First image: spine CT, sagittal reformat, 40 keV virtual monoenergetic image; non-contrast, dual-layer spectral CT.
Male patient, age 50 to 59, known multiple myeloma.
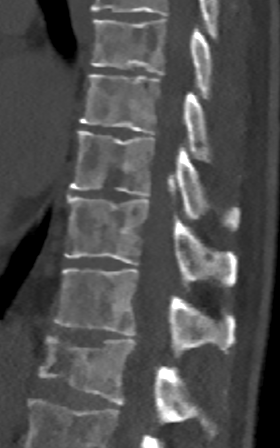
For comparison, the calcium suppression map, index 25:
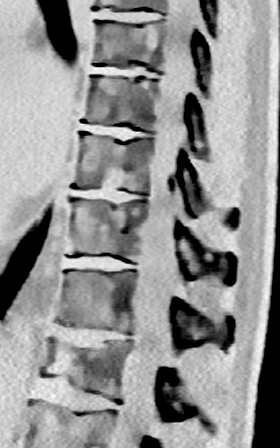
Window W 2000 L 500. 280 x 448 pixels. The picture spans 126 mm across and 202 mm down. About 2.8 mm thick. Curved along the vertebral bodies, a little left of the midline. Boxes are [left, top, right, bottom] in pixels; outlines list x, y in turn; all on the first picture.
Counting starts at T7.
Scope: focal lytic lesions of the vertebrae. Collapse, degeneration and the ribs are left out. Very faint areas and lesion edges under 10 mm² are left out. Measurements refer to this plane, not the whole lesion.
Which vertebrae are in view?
Levels shown: T7 to L2.
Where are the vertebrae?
T7: [92, 0, 218, 37]; T8: [92, 19, 210, 95]; T9: [80, 75, 208, 159]; T10: [71, 130, 238, 229]; T11: [65, 197, 236, 285]; T12: [55, 269, 234, 354]; L1: [39, 336, 215, 433]; L2: [24, 400, 158, 447]
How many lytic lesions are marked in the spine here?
Six osteolytic lesions.
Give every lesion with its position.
11 mm osteolytic lesion, in 2 parts (size of the first), [146, 26, 156, 49] and [133, 29, 142, 40].
18 mm osteolytic lesion, outline [110, 163, 115, 164, 116, 167, 125, 174, 133, 175, 136, 178, 136, 182, 141, 186, 134, 190, 129, 190, 127, 187, 122, 186, 114, 187, 112, 189, 103, 189, 106, 168, 110, 166].
9 mm osteolytic lesion, at [108, 208, 123, 227].
4 mm osteolytic lesion, at [131, 208, 139, 215].
18 mm osteolytic lesion, at [100, 282, 113, 320].
14 mm osteolytic lesion, in 2 parts (size of the first), outline [59, 350, 65, 350, 74, 355, 74, 357, 70, 359, 72, 364, 68, 371, 68, 375, 61, 370, 57, 373, 49, 372, 50, 367, 57, 360, 57, 351] and [87, 352, 102, 361].